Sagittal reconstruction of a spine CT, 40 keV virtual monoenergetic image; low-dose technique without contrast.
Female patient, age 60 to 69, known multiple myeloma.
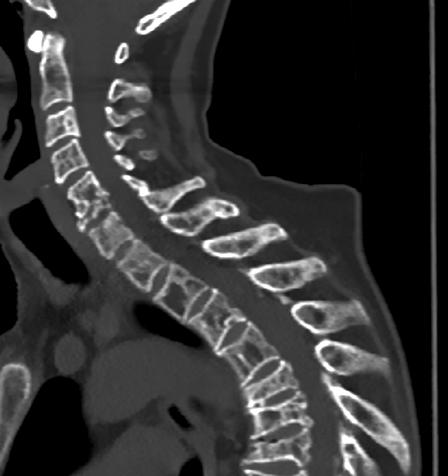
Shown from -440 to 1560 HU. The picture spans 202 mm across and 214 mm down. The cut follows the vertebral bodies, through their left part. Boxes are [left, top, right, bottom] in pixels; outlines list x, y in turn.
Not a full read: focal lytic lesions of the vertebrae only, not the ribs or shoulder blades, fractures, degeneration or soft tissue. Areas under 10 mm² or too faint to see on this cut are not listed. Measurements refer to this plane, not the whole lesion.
Vertebrae in view: C1 to T8.
Findings:
0.7 x 0.4 cm focal lytic lesion, at [46, 67, 55, 81]. Focal lytic lesion, 0.6 x 0.3 cm, at [53, 126, 64, 136]. 0.8 x 0.6 cm focal lytic lesion, at [83, 185, 95, 201]. Focal lytic lesion, 0.6 x 0.4 cm, at [99, 236, 108, 248]. Focal lytic lesion, 0.7 x 0.4 cm, at [133, 272, 147, 280]. Focal lytic lesion, 1.5 x 1.0 cm, outline [172, 282, 178, 285, 186, 295, 186, 299, 182, 301, 184, 311, 181, 314, 175, 312, 163, 301]. 0.7 x 0.3 cm focal lytic lesion, at [187, 281, 201, 287]. 1.2 x 0.8 cm focal lytic lesion, seen as 2 separate areas, of which the first was measured, [209, 299, 229, 325] and [203, 312, 218, 331]. 1.0 x 0.7 cm focal lytic lesion, seen as 2 separate areas, of which the first was measured, [244, 342, 262, 364] and [237, 361, 247, 373]. 0.4 x 0.4 cm focal lytic lesion, at [315, 313, 323, 321]. Focal lytic lesion, 0.8 x 0.4 cm, at [263, 411, 279, 420]. Focal lytic lesion, 0.9 x 0.4 cm, at [289, 443, 305, 459].
Total: twelve focal lytic lesions. Largest: 1.5 x 1.0 cm.